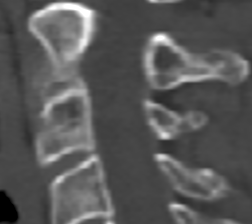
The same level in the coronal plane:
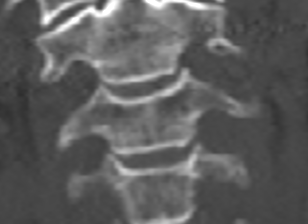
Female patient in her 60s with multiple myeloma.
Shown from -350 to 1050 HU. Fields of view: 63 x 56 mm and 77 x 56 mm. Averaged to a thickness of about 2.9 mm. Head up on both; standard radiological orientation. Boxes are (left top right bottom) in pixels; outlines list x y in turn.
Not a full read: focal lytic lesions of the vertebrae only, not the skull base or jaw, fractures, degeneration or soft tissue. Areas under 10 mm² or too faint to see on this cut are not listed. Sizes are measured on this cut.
Sagittal and coronal CT close-ups of one vertebra, standard (polyenergetic) image; non-contrast, dual-layer spectral CT.
Cervical spine.
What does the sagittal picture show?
| Finding | Size | Location |
|---|---|---|
| osteolytic lesion | 4 x 4 mm | (158 51 172 67) |
| osteolytic lesion | 6 x 5 mm | (55 99 78 118) |
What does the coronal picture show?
| Finding | Size | Location |
|---|---|---|
| osteolytic lesion | 8 x 3 mm | (94 106 125 117) |
| osteolytic lesion | 10 x 4 mm | outline (186 88 192 93 180 101 183 109 167 115 158 111 163 99) |
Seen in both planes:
The lesion at (55 99 78 118) (sagittal) is the one at (158 88 192 115) (coronal): 6 mm front to back, 9 mm side to side, 7 mm tall.